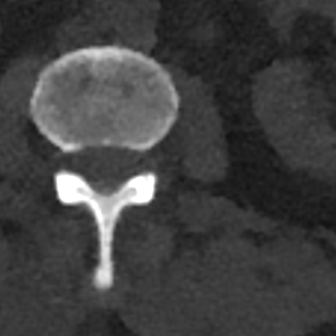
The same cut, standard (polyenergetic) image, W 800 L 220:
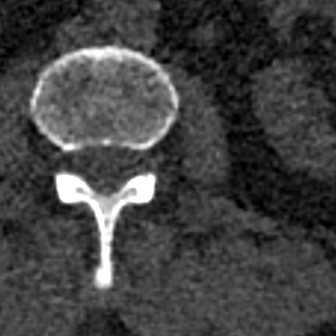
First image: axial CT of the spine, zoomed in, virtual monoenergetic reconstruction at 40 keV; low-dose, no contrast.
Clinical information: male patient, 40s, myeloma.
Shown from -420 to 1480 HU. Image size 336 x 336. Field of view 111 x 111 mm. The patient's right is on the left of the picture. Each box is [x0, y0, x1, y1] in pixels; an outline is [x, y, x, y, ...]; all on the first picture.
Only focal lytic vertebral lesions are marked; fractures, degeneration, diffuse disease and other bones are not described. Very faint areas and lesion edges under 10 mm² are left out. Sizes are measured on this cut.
Region: lumbar spine.
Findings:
No lytic lesion is recorded on this cut.